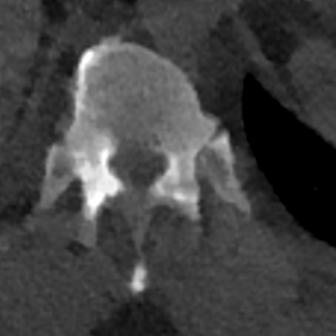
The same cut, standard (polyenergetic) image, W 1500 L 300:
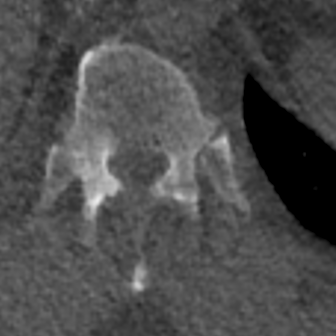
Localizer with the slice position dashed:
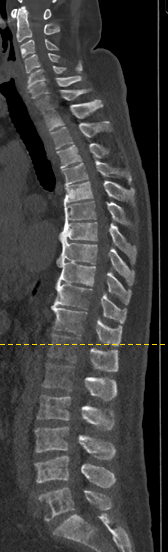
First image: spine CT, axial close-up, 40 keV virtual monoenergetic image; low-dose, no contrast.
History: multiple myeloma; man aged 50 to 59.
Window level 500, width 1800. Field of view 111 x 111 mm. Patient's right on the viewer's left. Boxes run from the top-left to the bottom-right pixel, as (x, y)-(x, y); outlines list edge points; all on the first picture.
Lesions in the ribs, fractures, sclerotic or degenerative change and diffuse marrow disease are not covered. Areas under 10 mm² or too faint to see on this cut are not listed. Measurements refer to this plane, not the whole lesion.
Levels in the slice: T11 and T12.
T12 lies at (64, 40)-(217, 245).
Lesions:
No lytic lesion was outlined on this cut.